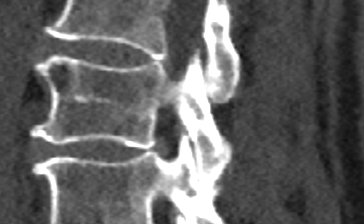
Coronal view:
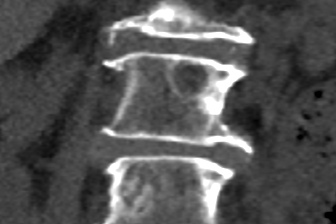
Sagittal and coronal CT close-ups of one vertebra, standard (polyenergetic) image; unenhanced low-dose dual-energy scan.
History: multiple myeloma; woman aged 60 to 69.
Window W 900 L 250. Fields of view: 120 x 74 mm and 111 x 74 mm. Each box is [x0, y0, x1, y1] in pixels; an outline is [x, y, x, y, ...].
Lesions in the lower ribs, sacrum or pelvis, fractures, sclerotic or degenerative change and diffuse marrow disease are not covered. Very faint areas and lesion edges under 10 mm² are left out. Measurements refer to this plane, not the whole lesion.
The pictures show the lumbar spine.
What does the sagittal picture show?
| Label | Size on this cut | Position |
|---|---|---|
| focal osteolytic lesion | 9 x 6 mm, attenuation near 10 HU | [51, 65, 69, 91] |
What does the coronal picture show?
| Label | Size on this cut | Position |
|---|---|---|
| focal osteolytic lesion | 12 x 9 mm, attenuation near 30 HU | [174, 63, 207, 91] |
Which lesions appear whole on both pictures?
The lesion at [51, 65, 69, 91] (sagittal) is the one at [174, 63, 207, 91] (coronal): 6 mm front to back, 11 mm side to side, 9 mm tall.